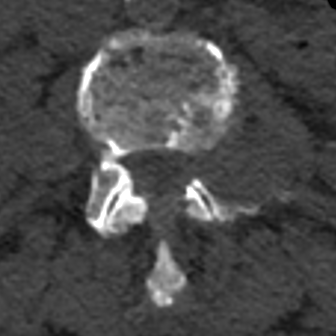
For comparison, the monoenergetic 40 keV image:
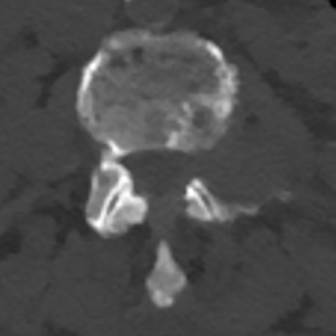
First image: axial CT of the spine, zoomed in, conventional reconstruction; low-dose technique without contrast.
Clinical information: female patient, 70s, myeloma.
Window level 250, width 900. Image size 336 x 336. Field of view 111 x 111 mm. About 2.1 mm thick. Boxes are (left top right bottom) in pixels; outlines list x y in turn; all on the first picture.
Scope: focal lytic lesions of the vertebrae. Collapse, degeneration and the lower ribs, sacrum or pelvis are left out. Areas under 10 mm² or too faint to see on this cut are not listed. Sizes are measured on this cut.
Region: lumbar spine.
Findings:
5 x 3 mm lytic lesion, at (131 46 141 62).
In all, one lytic lesion on this image.